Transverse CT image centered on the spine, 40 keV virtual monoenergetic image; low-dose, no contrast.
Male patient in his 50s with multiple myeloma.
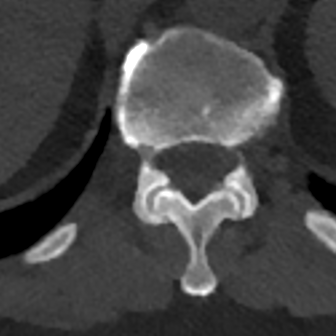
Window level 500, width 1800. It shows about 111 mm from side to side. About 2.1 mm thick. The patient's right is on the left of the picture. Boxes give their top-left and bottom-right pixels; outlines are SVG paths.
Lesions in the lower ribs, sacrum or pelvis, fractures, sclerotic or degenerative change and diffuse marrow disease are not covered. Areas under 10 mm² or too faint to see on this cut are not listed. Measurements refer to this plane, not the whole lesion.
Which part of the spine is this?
The slice lies in the thoracic and lumbar spine.
Vertebra: x1=117 y1=28 x2=281 y2=222.
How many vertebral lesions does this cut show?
No focal lytic lesion is marked on this image.